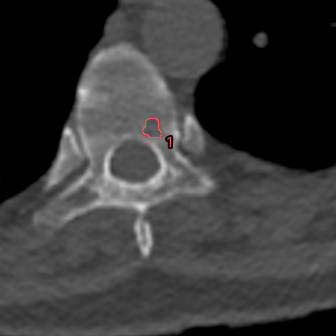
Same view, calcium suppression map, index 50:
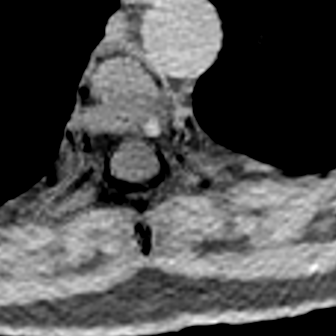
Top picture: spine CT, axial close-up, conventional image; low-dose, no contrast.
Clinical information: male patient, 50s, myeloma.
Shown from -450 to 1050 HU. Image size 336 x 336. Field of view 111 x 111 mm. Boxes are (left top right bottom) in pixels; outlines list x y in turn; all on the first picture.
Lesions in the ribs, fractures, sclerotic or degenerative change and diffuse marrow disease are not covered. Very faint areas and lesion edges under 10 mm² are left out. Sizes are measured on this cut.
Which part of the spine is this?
The slice lies in the thoracic spine.
Vertebra: (34 75 213 228).
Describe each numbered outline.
1. Focal osteolytic lesion, 7 by 5 mm, at (143 119 160 136).